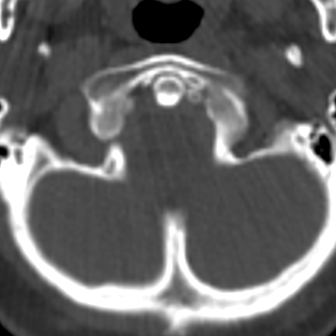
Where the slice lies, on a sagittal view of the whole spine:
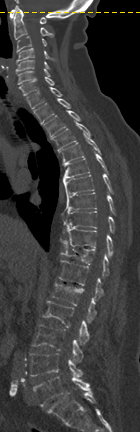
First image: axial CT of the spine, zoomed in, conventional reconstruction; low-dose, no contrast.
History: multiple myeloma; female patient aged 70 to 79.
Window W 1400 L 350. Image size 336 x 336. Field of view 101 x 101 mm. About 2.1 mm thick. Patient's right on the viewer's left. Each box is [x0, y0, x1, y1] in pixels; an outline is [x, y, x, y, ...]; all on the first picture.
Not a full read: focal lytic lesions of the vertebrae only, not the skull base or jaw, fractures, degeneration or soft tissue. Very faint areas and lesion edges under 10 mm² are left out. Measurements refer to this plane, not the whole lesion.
Levels in the slice: C1 and C2.
Vertebra: [82, 55, 247, 138].
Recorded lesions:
No lytic lesion is recorded on this cut.